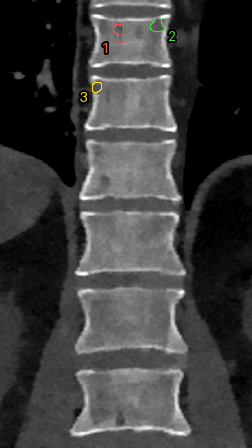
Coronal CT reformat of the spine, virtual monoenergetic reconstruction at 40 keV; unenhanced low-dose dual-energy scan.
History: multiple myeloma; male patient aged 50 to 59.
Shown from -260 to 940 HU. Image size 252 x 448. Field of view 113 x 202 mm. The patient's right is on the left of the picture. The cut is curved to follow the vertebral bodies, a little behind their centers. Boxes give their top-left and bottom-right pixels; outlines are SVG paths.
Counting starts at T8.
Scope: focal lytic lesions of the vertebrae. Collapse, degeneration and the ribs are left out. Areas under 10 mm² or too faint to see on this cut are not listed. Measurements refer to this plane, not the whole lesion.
Vertebrae in view: T8 to L2.
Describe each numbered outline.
1. Focal lytic lesion, 8 x 4 mm, at x1=114 y1=25 x2=122 y2=42.
2. Focal lytic lesion, 6 x 5 mm, at x1=151 y1=18 x2=163 y2=30.
3. Focal lytic lesion, 4 x 3 mm, at x1=93 y1=83 x2=100 y2=91.